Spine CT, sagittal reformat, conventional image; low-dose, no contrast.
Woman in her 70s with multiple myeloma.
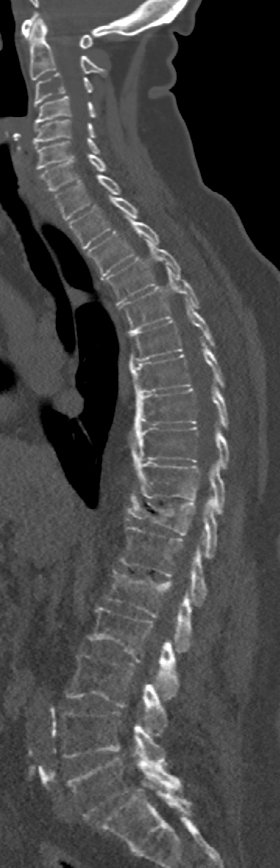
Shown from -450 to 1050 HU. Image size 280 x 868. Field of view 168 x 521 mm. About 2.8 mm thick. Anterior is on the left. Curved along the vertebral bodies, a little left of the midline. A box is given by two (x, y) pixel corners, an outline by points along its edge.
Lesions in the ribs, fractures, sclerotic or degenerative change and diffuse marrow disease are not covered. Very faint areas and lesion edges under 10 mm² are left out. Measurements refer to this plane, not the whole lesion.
The image shows C1 to L5.
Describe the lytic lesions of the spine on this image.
- Focal lytic lesion, 4 x 3 mm, seen as 2 separate areas, of which the first was measured, (34, 56)-(40, 61) and (42, 49)-(47, 56).
- Focal lytic lesion, 15 x 9 mm, at (39, 78)-(60, 93).
- Focal lytic lesion, 4 x 3 mm, at (50, 123)-(55, 129).
- Focal lytic lesion, 4 x 3 mm, at (45, 155)-(51, 160).
- Focal lytic lesion, 10 x 6 mm, at (131, 309)-(140, 322).
- Focal lytic lesion, 13 x 9 mm, at (140, 368)-(158, 386).
- Focal lytic lesion, 21 x 11 mm, at (142, 398)-(165, 429).
- Focal lytic lesion, 9 x 5 mm, at (145, 467)-(159, 475).
- Focal lytic lesion, 9 x 3 mm, at (152, 503)-(166, 507).
- Focal lytic lesion, 9 x 7 mm, at (113, 588)-(127, 599).